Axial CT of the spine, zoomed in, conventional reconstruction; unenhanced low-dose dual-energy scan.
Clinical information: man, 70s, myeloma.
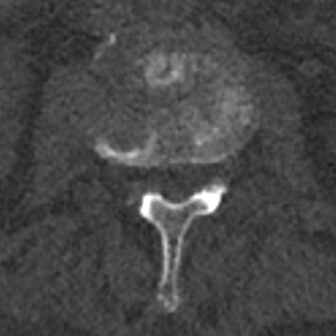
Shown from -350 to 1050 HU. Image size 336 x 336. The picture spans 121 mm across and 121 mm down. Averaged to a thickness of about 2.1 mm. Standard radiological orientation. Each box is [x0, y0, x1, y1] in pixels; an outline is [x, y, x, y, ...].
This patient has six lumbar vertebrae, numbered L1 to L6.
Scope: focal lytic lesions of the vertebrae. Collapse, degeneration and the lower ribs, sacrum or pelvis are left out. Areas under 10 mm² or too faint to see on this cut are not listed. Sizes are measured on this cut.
Region: lumbar spine.
Vertebra: [94, 55, 255, 310].
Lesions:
No lytic lesion is recorded on this cut.